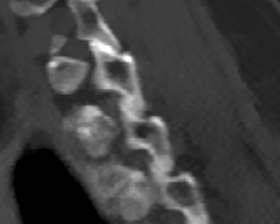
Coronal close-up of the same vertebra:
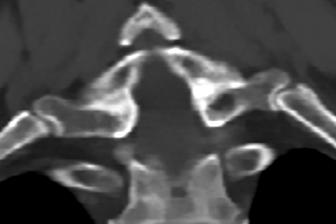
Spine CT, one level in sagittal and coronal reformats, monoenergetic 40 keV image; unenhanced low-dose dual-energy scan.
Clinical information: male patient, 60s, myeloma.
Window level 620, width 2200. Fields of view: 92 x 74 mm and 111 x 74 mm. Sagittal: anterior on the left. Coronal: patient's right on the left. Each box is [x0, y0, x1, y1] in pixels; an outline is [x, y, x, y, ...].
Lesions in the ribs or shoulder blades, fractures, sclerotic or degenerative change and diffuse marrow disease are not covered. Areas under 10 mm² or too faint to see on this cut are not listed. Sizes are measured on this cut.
Region: cervical and thoracic spine.
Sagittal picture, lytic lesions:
| Finding | Size | Location |
|---|---|---|
| focal lytic lesion | 5 by 4 mm | [109, 62, 122, 74] |
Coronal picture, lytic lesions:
| Label | Size on this cut | Position |
|---|---|---|
| focal lytic lesion | 6 by 4 mm | [217, 94, 233, 107] |
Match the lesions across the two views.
Sagittal [109, 62, 122, 74] matches coronal [217, 94, 233, 107]; AP 4 mm, transverse 5 mm, craniocaudal 4 mm.